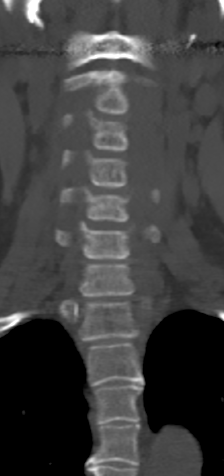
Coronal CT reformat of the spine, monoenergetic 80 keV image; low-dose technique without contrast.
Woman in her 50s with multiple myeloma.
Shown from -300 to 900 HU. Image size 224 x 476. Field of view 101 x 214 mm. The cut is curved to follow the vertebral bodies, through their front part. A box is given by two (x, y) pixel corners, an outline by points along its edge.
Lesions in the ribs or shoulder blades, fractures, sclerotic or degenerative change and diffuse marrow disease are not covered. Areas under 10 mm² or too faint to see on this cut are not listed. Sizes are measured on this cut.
The image shows C1 to T5.
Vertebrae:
C1: (68, 32)-(145, 66)
C2: (66, 71)-(128, 113)
C3: (64, 115)-(126, 150)
C4: (62, 150)-(124, 186)
C5: (60, 188)-(157, 221)
C6: (54, 223)-(159, 259)
C7: (80, 264)-(133, 296)
T1: (78, 302)-(138, 340)
T2: (86, 344)-(143, 385)
T3: (96, 385)-(141, 423)
T4: (87, 425)-(139, 464)
T5: (89, 466)-(136, 475)
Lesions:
6 by 4 mm focal lytic lesion, at (105, 322)-(114, 331). Focal lytic lesion, 6 by 4 mm, at (117, 364)-(125, 375).
In all, two focal lytic lesions on this image.